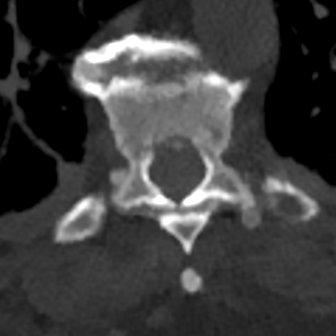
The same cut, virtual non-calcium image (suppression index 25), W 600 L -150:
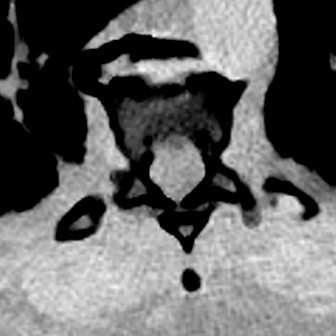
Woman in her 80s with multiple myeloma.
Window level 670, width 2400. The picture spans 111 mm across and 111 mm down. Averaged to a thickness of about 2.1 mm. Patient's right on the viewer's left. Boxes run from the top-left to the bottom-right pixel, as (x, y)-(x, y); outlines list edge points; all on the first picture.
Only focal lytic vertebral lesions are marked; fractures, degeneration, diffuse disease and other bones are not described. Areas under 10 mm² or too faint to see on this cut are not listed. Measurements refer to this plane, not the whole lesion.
First image: axial CT of the spine, zoomed in, monoenergetic 40 keV image; non-contrast, dual-layer spectral CT.
The slice lies in the thoracic spine.
The vertebra's cross-section is at (73, 61)-(261, 225).
Lesions:
No lytic lesion is recorded on this cut.